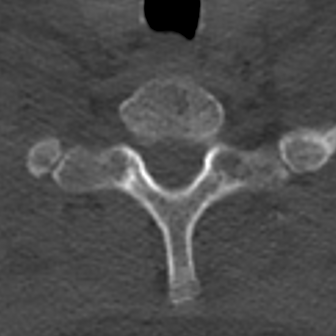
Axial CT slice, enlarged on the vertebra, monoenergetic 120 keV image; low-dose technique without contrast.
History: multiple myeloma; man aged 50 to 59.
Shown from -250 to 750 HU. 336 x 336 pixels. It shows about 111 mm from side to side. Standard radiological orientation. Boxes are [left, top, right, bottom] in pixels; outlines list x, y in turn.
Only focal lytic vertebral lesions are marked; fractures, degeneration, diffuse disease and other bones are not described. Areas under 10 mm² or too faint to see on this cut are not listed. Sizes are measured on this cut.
Region: cervical and thoracic spine.
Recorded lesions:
| Label | Size on this cut | Position |
|---|---|---|
| lytic lesion | 8 x 5 mm | [197, 101, 218, 116] |